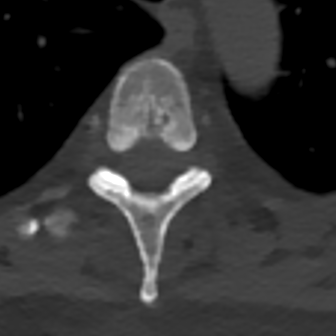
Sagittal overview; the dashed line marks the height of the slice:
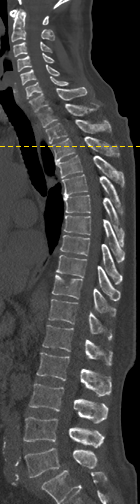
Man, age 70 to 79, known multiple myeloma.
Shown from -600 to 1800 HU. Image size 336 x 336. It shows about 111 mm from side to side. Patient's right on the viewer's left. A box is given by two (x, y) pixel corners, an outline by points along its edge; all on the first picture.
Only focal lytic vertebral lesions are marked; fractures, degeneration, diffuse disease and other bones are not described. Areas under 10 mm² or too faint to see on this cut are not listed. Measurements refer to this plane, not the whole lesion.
First image: transverse CT image centered on the spine, monoenergetic 40 keV image; low-dose, no contrast.
The slice cuts parts of T3 and T4.
T3 lies at (90, 56)-(210, 301).
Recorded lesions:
No focal lytic lesion is marked on this image.